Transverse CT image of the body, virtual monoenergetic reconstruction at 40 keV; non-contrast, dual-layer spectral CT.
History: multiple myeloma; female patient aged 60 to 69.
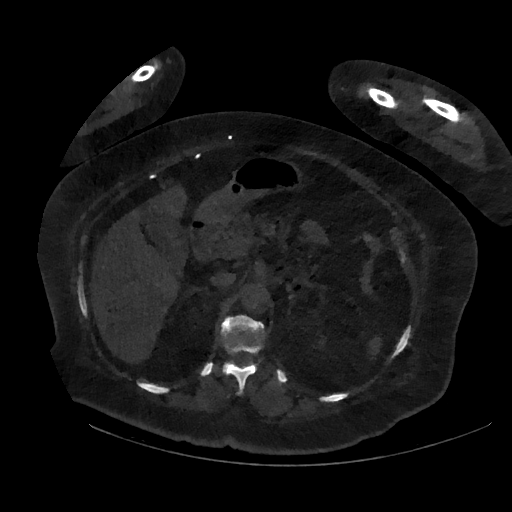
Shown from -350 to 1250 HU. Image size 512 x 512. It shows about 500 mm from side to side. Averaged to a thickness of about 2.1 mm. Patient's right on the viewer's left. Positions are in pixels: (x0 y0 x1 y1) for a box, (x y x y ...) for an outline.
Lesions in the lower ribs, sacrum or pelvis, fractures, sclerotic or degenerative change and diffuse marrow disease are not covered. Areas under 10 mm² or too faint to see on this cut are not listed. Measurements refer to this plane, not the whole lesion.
Thoracic and lumbar spine.
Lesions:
No lytic lesion is recorded on this cut.